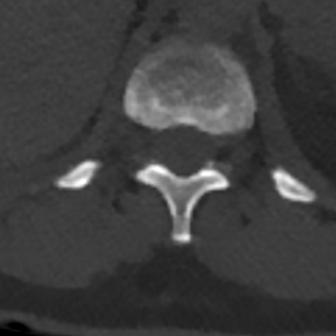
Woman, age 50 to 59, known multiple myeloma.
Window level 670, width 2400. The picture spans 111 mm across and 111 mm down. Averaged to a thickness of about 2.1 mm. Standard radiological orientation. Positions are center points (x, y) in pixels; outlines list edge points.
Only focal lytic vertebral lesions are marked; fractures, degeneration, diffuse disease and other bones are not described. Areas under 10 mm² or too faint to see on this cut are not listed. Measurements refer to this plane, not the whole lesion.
Spine CT, axial close-up, 40 keV virtual monoenergetic image; low-dose, no contrast.
Region: thoracic spine.
Level: T12.
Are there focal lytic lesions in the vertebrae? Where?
No focal lytic lesion is marked on this image.